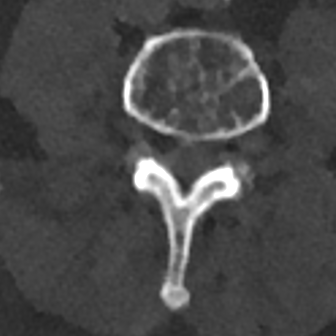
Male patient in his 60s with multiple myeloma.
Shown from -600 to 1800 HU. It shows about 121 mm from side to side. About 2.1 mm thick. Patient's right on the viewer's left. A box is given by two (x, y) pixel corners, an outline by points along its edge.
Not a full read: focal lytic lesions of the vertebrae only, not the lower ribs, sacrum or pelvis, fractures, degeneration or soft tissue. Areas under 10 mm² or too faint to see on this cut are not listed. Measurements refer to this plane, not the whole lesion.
Transverse CT image centered on the spine, 40 keV virtual monoenergetic image; low-dose, no contrast.
Region: lumbar spine.
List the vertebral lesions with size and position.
| Finding | Size | Location |
|---|---|---|
| focal osteolytic lesion | 35 x 25 mm | in 3 parts (size of the first), outline (180, 38) (188, 42) (188, 55) (183, 59) (176, 53) (167, 55) (167, 88) (174, 97) (179, 90) (188, 89) (192, 82) (189, 73) (196, 69) (199, 88) (188, 91) (183, 98) (202, 107) (202, 112) (195, 115) (198, 132) (179, 128) (181, 112) (177, 108) (171, 108) (166, 118) (155, 118) (132, 97) (134, 92) (140, 96) (146, 90) (143, 78) (149, 73) (147, 68) (152, 55) (165, 44), outline (247, 76) (256, 79) (259, 83) (262, 92) (259, 109) (247, 121) (232, 110) (229, 114) (234, 120) (234, 126) (232, 128) (220, 126) (217, 123) (220, 95) (228, 92) (236, 82) (242, 81) and outline (202, 38) (224, 43) (232, 53) (237, 55) (237, 58) (227, 69) (229, 72) (228, 80) (225, 79) (220, 70) (217, 70) (213, 84) (209, 85) (209, 76) (196, 56) |